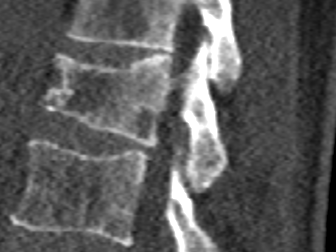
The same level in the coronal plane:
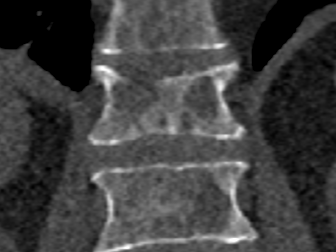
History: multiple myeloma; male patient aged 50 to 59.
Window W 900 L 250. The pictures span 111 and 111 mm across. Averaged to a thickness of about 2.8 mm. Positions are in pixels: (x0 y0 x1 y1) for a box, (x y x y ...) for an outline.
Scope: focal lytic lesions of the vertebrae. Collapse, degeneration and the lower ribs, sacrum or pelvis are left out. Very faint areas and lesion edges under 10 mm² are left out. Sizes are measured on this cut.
Two enlarged CT reformats of a vertebra, sagittal then coronal, standard (polyenergetic) image; non-contrast, dual-layer spectral CT.
The pictures show the thoracic and lumbar spine.
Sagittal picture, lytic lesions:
Partly visible lytic lesion, at (97 0 146 37); attenuation near 50 HU. Lytic lesion, 18 by 13 mm, at (66 70 113 114); attenuation near 40 HU. Lytic lesion, 9 by 5 mm, at (136 111 152 137). 15 by 8 mm lytic lesion, seen as 3 separate areas, of which the first was measured, (35 160 76 186), (89 183 101 207) and (62 188 79 199); attenuation near 50 HU.
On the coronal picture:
15 by 11 mm lytic lesion, seen as 2 separate areas, of which the first was measured, (113 82 157 116) and (186 76 215 121); attenuation near 50 HU. Lytic lesion, 12 by 7 mm, at (150 216 185 237); attenuation near 80 HU. 22 by 11 mm lytic lesion, at (196 167 229 233); attenuation near 40 HU.